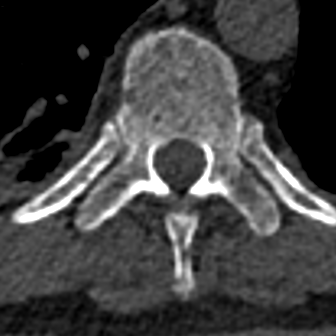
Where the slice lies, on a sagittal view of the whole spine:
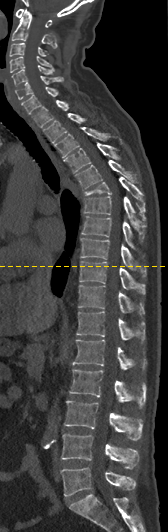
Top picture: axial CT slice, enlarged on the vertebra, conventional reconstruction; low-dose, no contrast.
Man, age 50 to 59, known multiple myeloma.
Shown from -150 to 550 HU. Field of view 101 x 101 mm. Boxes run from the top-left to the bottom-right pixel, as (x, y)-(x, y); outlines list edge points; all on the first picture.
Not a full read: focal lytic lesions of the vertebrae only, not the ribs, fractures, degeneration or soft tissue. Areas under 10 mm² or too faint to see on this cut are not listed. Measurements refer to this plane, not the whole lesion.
Levels in the slice: T9 and T10.
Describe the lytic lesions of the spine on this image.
- 4 x 4 mm focal osteolytic lesion, at (123, 89)-(135, 101).
- 6 x 4 mm focal osteolytic lesion, at (156, 38)-(171, 56).